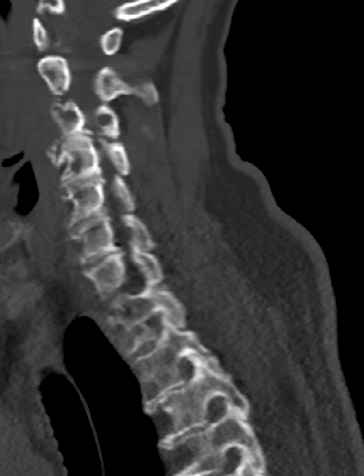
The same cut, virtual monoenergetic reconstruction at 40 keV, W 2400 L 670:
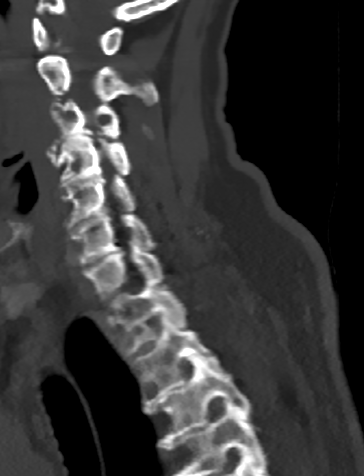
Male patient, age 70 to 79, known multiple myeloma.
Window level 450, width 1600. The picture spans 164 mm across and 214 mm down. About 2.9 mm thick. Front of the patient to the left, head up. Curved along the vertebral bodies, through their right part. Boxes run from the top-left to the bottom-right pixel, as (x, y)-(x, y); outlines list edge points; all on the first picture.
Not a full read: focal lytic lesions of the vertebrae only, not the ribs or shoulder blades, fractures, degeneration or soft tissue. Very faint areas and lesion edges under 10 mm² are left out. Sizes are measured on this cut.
First image: spine CT, sagittal reformat, conventional reconstruction; low-dose technique without contrast.
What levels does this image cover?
The image shows C1 to T5.
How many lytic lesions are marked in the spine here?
Six focal osteolytic lesions.
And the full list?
0.7 x 0.4 cm focal osteolytic lesion, at (60, 111)-(74, 120).
0.6 x 0.4 cm focal osteolytic lesion, at (71, 159)-(80, 172).
0.7 x 0.4 cm focal osteolytic lesion, at (125, 304)-(133, 319).
0.8 x 0.6 cm focal osteolytic lesion, at (145, 382)-(157, 398).
0.8 x 0.5 cm focal osteolytic lesion, at (161, 349)-(172, 364).
0.6 x 0.4 cm focal osteolytic lesion, at (201, 461)-(213, 469).